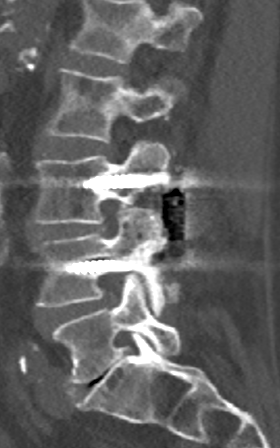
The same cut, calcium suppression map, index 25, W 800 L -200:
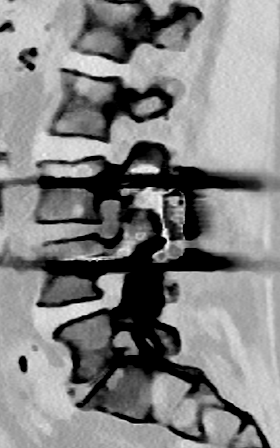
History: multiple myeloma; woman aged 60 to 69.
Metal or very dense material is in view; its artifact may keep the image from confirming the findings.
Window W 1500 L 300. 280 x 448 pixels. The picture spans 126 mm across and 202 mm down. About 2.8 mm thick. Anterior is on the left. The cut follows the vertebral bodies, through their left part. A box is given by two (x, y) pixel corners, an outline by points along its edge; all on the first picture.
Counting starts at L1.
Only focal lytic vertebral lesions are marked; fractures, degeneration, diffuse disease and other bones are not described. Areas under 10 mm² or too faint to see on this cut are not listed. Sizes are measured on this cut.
First image: sagittal CT reformat of the spine, standard (polyenergetic) image; low-dose technique without contrast.
Levels shown: L1 to L5.
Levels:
L1: (69, 0)-(201, 61); L2: (46, 69)-(178, 142); L3: (34, 142)-(170, 222); L4: (35, 209)-(176, 314); L5: (52, 274)-(180, 382)
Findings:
| Label | Size on this cut | Position |
|---|---|---|
| focal osteolytic lesion | 6 x 6 mm | (78, 78)-(91, 91) |
| focal osteolytic lesion | 6 x 4 mm | (73, 204)-(82, 215) |